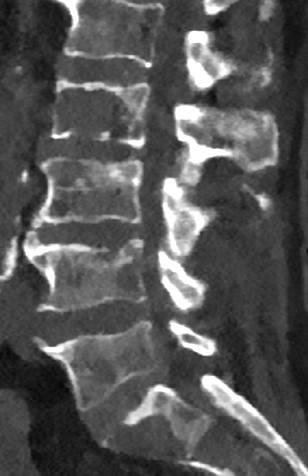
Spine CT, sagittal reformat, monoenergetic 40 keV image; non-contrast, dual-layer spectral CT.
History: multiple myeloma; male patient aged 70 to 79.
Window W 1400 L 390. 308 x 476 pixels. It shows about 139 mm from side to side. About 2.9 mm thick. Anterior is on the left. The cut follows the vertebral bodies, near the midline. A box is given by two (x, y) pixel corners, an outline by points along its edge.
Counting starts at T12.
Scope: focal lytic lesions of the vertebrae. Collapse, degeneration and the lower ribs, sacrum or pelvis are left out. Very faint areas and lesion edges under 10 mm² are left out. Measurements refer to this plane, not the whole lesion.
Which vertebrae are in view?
Vertebrae in view: T12 to L5.
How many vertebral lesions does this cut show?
Five focal osteolytic lesions.
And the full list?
- 35 by 22 mm focal osteolytic lesion, outline (65, 89) (101, 89) (114, 94) (122, 102) (119, 110) (127, 109) (125, 114) (119, 116) (127, 124) (127, 134) (113, 138) (108, 130) (83, 134) (75, 127) (66, 130) (59, 128) (57, 105).
- 5 by 3 mm focal osteolytic lesion, at (213, 134)-(220, 142).
- 11 by 8 mm focal osteolytic lesion, at (52, 192)-(70, 215).
- 15 by 11 mm focal osteolytic lesion, in 2 parts (size of the first), (57, 260)-(84, 288) and (116, 260)-(138, 290).
- 16 by 9 mm focal osteolytic lesion, at (85, 358)-(114, 383).